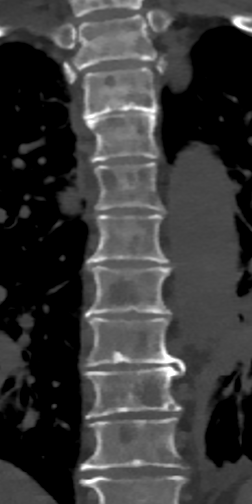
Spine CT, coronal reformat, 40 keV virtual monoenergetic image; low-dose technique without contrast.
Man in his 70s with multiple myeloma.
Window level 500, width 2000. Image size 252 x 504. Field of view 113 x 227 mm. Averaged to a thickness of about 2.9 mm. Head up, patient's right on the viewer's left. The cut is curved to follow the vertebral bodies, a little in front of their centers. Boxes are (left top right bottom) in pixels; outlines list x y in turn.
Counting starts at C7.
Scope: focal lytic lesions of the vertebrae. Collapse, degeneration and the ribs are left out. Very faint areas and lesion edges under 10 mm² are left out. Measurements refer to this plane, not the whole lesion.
The image shows C7 to T10.
Levels:
C7: (69 0 142 16)
T1: (73 15 156 68)
T2: (83 67 158 118)
T3: (88 113 158 161)
T4: (94 163 163 209)
T5: (89 215 167 263)
T6: (87 266 169 314)
T7: (87 318 182 365)
T8: (86 366 184 417)
T9: (81 418 184 469)
T10: (81 476 185 503)
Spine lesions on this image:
5 by 4 mm lytic lesion, at (105 76 113 84).
4 by 3 mm lytic lesion, at (138 125 145 132).
9 by 6 mm lytic lesion, at (102 171 117 188).
5 by 3 mm lytic lesion, at (138 169 145 179).
16 by 11 mm lytic lesion, at (107 280 141 304).
6 by 3 mm lytic lesion, at (140 334 147 346).
14 by 10 mm lytic lesion, at (138 380 161 405).
8 by 5 mm lytic lesion, at (120 425 131 442).